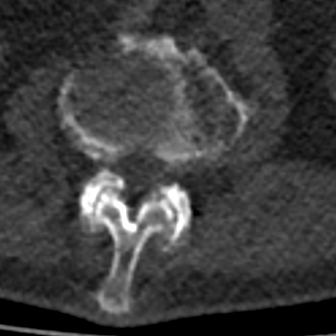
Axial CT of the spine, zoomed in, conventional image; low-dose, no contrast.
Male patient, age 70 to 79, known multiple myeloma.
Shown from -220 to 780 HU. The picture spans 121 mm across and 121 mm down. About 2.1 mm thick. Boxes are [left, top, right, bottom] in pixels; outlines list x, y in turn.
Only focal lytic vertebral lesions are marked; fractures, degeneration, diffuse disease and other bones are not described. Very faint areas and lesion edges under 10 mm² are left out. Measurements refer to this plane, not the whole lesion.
Region: lumbar spine.
Levels in the slice: L1 and L2.
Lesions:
- 15 x 7 mm focal osteolytic lesion, outline [192, 97, 200, 99, 210, 97, 206, 106, 206, 119, 213, 123, 213, 133, 205, 133, 200, 128, 204, 108, 196, 108].